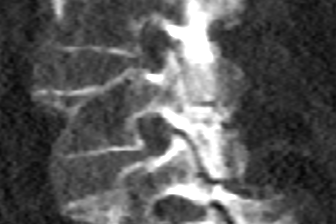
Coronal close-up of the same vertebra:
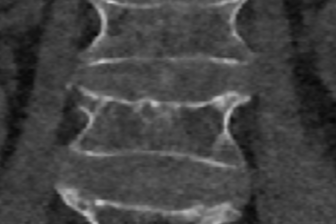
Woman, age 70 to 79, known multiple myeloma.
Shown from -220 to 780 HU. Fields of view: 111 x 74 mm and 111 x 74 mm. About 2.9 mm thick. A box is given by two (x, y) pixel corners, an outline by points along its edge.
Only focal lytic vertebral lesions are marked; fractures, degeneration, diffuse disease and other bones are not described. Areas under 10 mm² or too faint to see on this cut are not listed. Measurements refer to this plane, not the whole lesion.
Spine CT, one level in sagittal and coronal reformats, conventional reconstruction; low-dose, no contrast.
The pictures show the lumbar spine.
Centered on L3. Also in view: L2, L4 and L5.
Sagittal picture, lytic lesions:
- 1.8 x 1.4 cm osteolytic lesion, at (81, 85)-(124, 136).
- 0.7 x 0.4 cm osteolytic lesion, at (130, 193)-(141, 212).
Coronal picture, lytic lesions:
- 1.0 x 0.6 cm osteolytic lesion, at (107, 11)-(126, 35).
- 1.6 x 1.3 cm osteolytic lesion, at (181, 107)-(223, 155).
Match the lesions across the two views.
The lesion at (81, 85)-(124, 136) (sagittal) is the one at (181, 107)-(223, 155) (coronal): 14 mm front to back, 14 mm side to side, 17 mm tall.